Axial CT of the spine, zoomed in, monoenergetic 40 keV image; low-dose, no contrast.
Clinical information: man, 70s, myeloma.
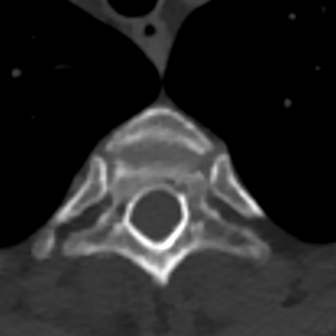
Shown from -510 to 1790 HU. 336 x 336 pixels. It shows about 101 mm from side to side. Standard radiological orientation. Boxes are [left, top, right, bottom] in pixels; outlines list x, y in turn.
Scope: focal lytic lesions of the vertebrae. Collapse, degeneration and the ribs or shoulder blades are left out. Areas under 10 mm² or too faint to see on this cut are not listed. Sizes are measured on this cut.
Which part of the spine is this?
The slice lies in the thoracic spine.
Vertebra: [64, 161, 268, 280].
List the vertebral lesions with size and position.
No lytic lesion was outlined on this cut.